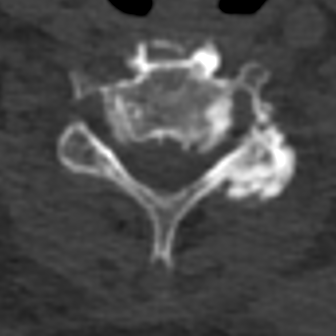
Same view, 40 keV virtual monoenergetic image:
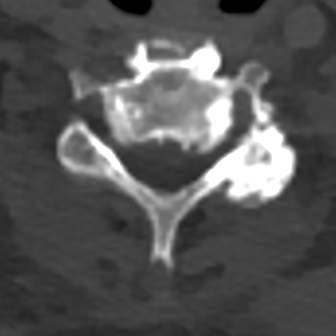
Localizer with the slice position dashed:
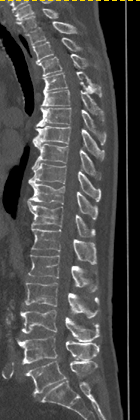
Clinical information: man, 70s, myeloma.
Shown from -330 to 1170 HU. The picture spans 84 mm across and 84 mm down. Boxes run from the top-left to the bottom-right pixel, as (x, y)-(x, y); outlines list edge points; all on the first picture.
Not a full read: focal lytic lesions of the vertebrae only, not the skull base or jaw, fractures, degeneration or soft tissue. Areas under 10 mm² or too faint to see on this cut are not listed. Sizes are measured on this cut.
First image: transverse CT image centered on the spine, standard (polyenergetic) image; low-dose, no contrast.
The slice cuts parts of C5 and C6.
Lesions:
Focal lytic lesion, 6 mm, at (155, 72)-(177, 90).
Summary: one focal lytic lesion.